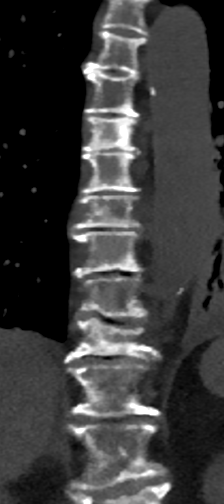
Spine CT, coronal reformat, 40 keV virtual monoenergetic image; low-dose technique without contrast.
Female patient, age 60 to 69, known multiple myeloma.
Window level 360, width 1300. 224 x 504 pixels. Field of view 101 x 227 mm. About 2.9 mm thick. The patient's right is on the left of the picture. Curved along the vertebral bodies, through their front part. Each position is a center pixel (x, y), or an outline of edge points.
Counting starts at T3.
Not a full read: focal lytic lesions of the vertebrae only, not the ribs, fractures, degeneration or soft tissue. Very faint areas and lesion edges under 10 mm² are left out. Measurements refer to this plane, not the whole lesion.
Vertebrae in view: T3 to L2.
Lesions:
12 mm osteolytic lesion, outline (123, 5) (133, 5) (137, 8) (132, 12) (138, 15) (138, 25) (119, 21). 13 mm osteolytic lesion, outline (114, 40) (127, 45) (129, 49) (128, 54) (131, 57) (127, 61) (119, 63) (116, 60) (104, 60) (110, 55) (110, 44). Osteolytic lesion, 13 mm, outline (105, 81) (120, 83) (121, 88) (125, 90) (122, 95) (117, 97) (119, 101) (118, 104) (113, 106) (102, 105) (103, 93) (105, 90) (103, 83). 9 mm osteolytic lesion, at center (117, 207). Osteolytic lesion, 9 mm, at center (122, 297).
In all, five osteolytic lesions on this image.